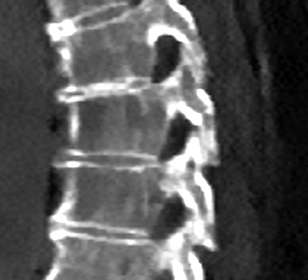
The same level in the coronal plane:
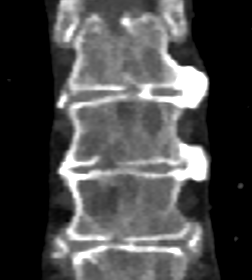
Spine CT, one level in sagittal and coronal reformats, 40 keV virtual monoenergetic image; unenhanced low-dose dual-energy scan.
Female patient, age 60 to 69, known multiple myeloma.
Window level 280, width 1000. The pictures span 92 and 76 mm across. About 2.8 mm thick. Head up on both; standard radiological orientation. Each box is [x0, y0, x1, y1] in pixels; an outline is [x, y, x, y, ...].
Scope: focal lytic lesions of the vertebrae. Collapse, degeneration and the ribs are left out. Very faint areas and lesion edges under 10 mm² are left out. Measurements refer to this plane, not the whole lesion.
Region: thoracic spine.
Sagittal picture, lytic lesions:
14 mm osteolytic lesion, at [78, 101, 105, 145].
11 mm osteolytic lesion, at [126, 101, 163, 124].
5 mm osteolytic lesion, at [148, 191, 159, 206].
5 mm osteolytic lesion, at [119, 259, 130, 274].
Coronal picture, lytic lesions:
12 mm osteolytic lesion, in 2 parts (size of the first), [85, 186, 119, 215] and [117, 102, 132, 114].
8 mm osteolytic lesion, at [143, 108, 160, 132].
6 mm osteolytic lesion, at [83, 262, 100, 275].
Partly shown osteolytic lesion, at [155, 262, 170, 279].
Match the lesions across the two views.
Sagittal [126, 101, 163, 124] matches coronal [143, 108, 160, 132]; AP 11 mm, transverse 5 mm, craniocaudal 7 mm.